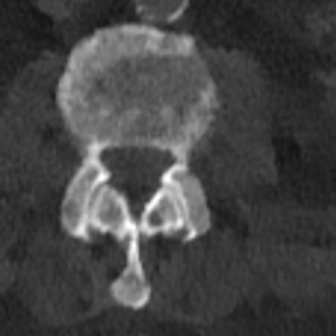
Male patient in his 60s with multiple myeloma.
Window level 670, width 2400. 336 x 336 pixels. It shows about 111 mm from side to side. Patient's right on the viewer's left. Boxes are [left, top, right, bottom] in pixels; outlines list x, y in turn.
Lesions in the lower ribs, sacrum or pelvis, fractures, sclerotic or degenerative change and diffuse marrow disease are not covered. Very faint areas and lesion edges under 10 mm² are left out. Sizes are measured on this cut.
Spine CT, axial close-up, virtual monoenergetic reconstruction at 40 keV; unenhanced low-dose dual-energy scan.
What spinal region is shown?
The slice lies in the lumbar spine.
Vertebra: [59, 25, 215, 240].
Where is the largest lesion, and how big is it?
2.0 x 1.3 cm focal osteolytic lesion, in 2 parts (size of the first), outline [120, 60, 129, 62, 129, 78, 123, 85, 129, 93, 123, 97, 123, 107, 121, 108, 121, 94, 116, 90, 112, 96, 110, 84, 108, 99, 102, 93, 95, 93, 93, 106, 89, 108, 88, 92, 95, 79, 102, 81, 103, 77, 109, 73, 109, 68, 116, 66] and outline [178, 55, 188, 59, 188, 67, 191, 71, 188, 96, 191, 99, 195, 96, 195, 79, 198, 71, 200, 72, 200, 99, 182, 103, 181, 123, 177, 114, 177, 94, 174, 90, 174, 83, 177, 79, 174, 73, 174, 59].